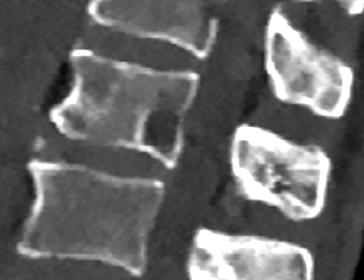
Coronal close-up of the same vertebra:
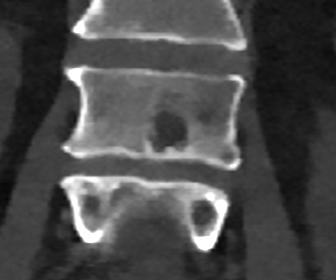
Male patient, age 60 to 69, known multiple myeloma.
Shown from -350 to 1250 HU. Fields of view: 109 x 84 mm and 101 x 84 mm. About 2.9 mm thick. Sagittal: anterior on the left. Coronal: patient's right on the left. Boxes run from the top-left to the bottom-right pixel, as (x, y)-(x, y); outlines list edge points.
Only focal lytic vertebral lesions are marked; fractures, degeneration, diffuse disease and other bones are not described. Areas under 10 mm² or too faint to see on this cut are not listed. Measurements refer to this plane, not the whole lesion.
Sagittal and coronal CT close-ups of one vertebra, monoenergetic 40 keV image; non-contrast, dual-layer spectral CT.
Thoracic and lumbar spine.
The pictures are centered on L1. Also in view: T12 and L2.
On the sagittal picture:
Focal lytic lesion, 16 x 10 mm, at (144, 100)-(179, 152).
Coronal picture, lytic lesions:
Focal lytic lesion, 14 x 11 mm, at (150, 105)-(187, 151).
Focal lytic lesion, 6 x 5 mm, at (84, 197)-(99, 214).
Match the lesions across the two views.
Sagittal (144, 100)-(179, 152) matches coronal (150, 105)-(187, 151); AP 11 mm, transverse 11 mm, craniocaudal 16 mm.